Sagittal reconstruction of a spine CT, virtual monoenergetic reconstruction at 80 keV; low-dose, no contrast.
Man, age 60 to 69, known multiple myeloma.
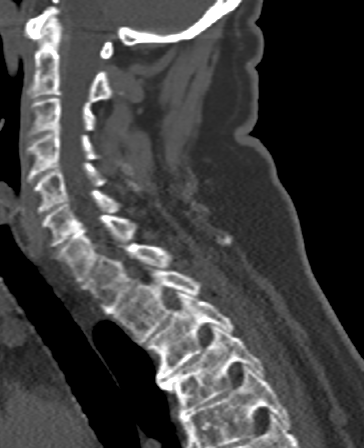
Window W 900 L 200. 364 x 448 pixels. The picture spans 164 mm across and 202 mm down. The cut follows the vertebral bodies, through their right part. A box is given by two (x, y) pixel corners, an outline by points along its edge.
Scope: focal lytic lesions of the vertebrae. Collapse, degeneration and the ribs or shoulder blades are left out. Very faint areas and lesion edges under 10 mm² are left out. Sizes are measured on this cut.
The image shows C1 to T6.
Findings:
6 by 3 mm osteolytic lesion, at (42, 59)-(50, 72). 6 by 3 mm osteolytic lesion, at (40, 103)-(52, 110). 5 by 3 mm osteolytic lesion, at (51, 177)-(58, 186). Osteolytic lesion, 5 by 5 mm, at (53, 217)-(63, 227). Osteolytic lesion, 9 by 7 mm, at (98, 289)-(115, 304). Osteolytic lesion, 6 by 4 mm, at (135, 322)-(147, 330). Osteolytic lesion, 12 by 4 mm, at (168, 343)-(186, 365). Osteolytic lesion, 13 by 6 mm, at (183, 378)-(197, 405). 4 by 3 mm osteolytic lesion, at (200, 389)-(206, 397). Osteolytic lesion, 15 by 8 mm, at (194, 414)-(214, 442). Osteolytic lesion, 8 by 4 mm, at (224, 418)-(236, 433).
In all, eleven osteolytic lesions on this image. Largest: 15 by 8 mm.